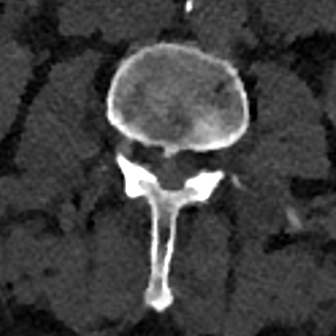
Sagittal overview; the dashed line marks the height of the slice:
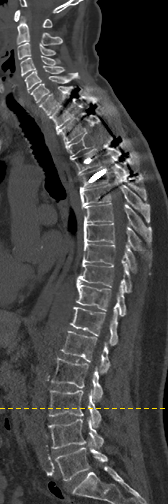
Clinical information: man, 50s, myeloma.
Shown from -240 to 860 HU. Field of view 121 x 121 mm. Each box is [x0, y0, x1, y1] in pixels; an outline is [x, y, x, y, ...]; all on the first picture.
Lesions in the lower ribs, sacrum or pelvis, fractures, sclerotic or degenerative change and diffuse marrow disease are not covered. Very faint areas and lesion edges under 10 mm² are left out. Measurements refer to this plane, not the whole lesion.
Top picture: spine CT, axial close-up, virtual monoenergetic reconstruction at 40 keV; unenhanced low-dose dual-energy scan.
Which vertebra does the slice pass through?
Level: L3.
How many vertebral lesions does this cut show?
One focal lytic lesion.
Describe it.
6 x 3 mm focal lytic lesion, at [160, 226, 169, 241].